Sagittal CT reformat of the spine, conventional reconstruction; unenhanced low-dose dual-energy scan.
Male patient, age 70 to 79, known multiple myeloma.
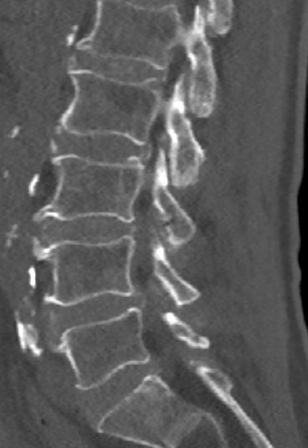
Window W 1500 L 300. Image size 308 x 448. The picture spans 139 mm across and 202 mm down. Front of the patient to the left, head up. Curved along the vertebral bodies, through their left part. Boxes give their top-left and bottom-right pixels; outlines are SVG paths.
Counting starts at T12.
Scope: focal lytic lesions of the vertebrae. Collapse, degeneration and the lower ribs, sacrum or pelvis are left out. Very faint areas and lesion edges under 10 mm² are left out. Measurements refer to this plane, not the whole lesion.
The image shows T12 to L5.
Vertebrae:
T12: x1=209 y1=0 x2=233 y2=32
L1: x1=77 y1=0 x2=217 y2=115
L2: x1=57 y1=70 x2=204 y2=187
L3: x1=33 y1=149 x2=195 y2=250
L4: x1=33 y1=234 x2=200 y2=306
L5: x1=56 y1=307 x2=208 y2=389
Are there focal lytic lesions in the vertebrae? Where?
Lytic lesion, 0.8 x 0.4 cm, at x1=115 y1=102 x2=132 y2=111.
In all, one lytic lesion on this image.